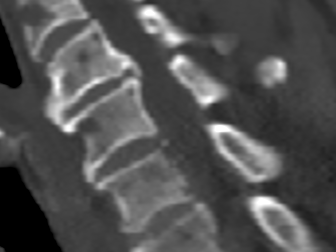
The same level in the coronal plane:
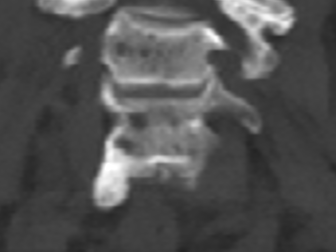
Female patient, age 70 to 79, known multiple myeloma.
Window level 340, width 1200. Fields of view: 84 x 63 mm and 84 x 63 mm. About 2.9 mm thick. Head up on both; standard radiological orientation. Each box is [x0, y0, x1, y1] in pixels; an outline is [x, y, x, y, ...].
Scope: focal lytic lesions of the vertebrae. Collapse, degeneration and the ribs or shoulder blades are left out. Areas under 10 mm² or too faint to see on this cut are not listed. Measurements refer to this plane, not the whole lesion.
Two enlarged CT reformats of a vertebra, sagittal then coronal, 80 keV virtual monoenergetic image; low-dose, no contrast.
Region: cervical and thoracic spine.
The pictures are centered on C6. Neighbors in view: C4, C5, C7 and T1.
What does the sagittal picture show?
8 x 5 mm focal osteolytic lesion, at [21, 2, 50, 25]. Focal osteolytic lesion, 6 x 4 mm, at [79, 118, 97, 134].
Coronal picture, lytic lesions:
5 x 4 mm focal osteolytic lesion, at [129, 112, 147, 128].
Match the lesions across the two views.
The lesion at [79, 118, 97, 134] (sagittal) is the one at [129, 112, 147, 128] (coronal): 5 mm front to back, 5 mm side to side, 4 mm tall.